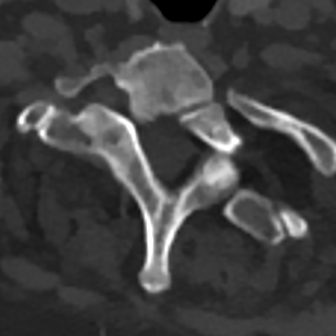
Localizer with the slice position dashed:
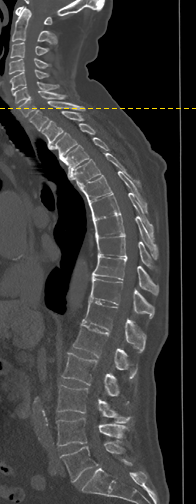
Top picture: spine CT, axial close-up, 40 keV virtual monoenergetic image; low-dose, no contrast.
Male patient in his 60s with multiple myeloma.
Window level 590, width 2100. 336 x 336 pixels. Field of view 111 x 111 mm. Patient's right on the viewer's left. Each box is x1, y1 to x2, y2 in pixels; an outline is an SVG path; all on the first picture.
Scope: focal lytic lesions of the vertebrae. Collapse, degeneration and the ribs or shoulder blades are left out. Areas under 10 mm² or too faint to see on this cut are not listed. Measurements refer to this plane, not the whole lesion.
The slice cuts parts of C7, T1 and T2.
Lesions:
No lytic lesion was outlined on this cut.